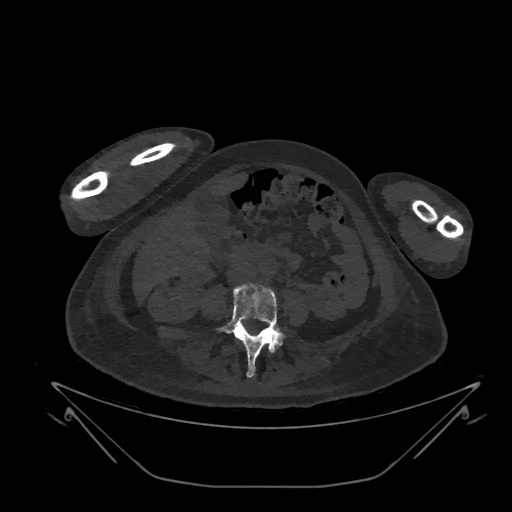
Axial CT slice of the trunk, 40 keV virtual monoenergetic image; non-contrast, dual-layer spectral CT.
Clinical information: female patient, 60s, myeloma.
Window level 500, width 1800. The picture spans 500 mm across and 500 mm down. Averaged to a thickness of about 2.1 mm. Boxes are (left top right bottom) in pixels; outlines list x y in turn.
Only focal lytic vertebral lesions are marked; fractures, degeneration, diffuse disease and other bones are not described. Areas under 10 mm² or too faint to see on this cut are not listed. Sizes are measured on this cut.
The slice lies in the lumbar spine.
This is L4.
L4 lies at (216 284 284 376).
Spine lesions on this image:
- Focal osteolytic lesion, 27 mm, at (236 291 244 318).
- Focal osteolytic lesion, 10 mm, at (246 287 254 294).
- Focal osteolytic lesion, 11 mm, at (250 307 254 317).
- Focal osteolytic lesion, 5 mm, at (258 287 261 291).
- Focal osteolytic lesion, 22 mm, at (258 301 273 320).